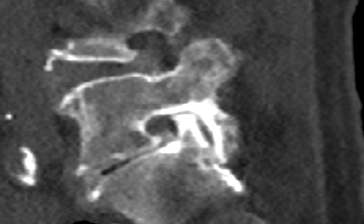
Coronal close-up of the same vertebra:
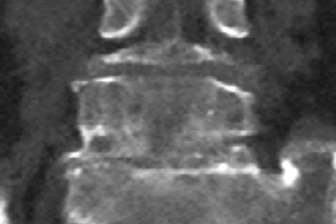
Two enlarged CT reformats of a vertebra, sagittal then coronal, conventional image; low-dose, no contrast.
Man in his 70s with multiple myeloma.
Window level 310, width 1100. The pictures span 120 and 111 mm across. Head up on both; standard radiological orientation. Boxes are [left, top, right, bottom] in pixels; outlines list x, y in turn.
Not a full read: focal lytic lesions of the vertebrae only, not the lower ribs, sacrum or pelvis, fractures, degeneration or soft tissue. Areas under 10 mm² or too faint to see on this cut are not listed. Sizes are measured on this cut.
Lumbar spine.
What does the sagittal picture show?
Focal lytic lesion, 6 x 4 mm, at [129, 131, 146, 146].
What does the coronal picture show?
- Focal lytic lesion, 6 x 4 mm, at [91, 138, 110, 151].
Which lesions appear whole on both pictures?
Sagittal [129, 131, 146, 146] matches coronal [91, 138, 110, 151]; AP 6 mm, transverse 6 mm, craniocaudal 5 mm.